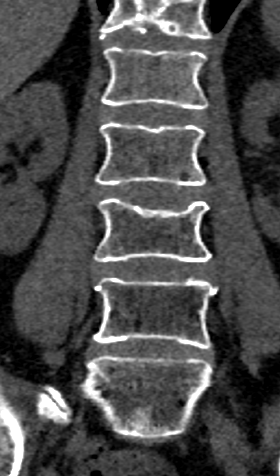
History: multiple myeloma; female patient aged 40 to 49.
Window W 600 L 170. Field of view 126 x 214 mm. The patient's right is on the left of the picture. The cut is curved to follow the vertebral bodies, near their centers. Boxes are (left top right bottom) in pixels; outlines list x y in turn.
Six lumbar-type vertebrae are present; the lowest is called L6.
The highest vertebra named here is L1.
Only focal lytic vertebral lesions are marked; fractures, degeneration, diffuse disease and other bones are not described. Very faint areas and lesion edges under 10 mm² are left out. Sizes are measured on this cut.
Coronal CT reformat of the spine, conventional image; non-contrast, dual-layer spectral CT.
Levels shown: L1 to L6.
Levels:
L1: (100 0 209 38); L2: (101 48 207 108); L3: (95 123 205 185); L4: (93 199 211 262); L5: (93 278 215 348); L6: (47 356 211 436)
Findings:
- 0.7 x 0.4 cm osteolytic lesion, at (149 161 158 175).
- 0.7 x 0.6 cm osteolytic lesion, at (180 218 192 233).
- 0.4 x 0.4 cm osteolytic lesion, at (110 309 119 317).
- 0.4 x 0.3 cm osteolytic lesion, at (134 319 141 326).
- 0.4 x 0.3 cm osteolytic lesion, at (189 311 198 317).